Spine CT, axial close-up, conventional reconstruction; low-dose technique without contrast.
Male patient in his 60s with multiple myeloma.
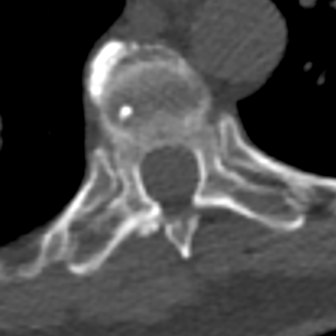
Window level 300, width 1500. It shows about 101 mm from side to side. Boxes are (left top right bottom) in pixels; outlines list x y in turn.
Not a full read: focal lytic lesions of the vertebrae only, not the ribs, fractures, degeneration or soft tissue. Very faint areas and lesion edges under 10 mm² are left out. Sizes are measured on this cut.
Thoracic spine.
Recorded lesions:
No lytic lesion was outlined on this cut.